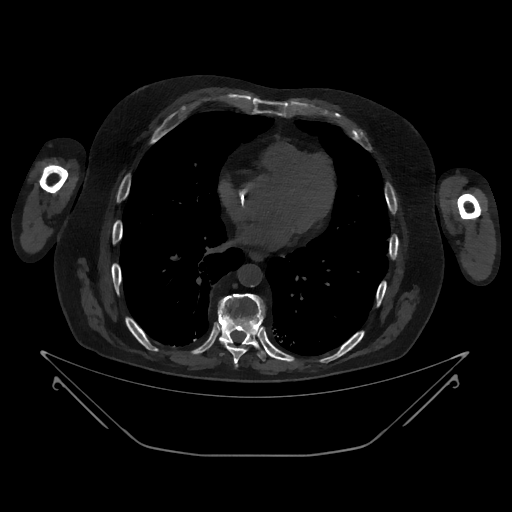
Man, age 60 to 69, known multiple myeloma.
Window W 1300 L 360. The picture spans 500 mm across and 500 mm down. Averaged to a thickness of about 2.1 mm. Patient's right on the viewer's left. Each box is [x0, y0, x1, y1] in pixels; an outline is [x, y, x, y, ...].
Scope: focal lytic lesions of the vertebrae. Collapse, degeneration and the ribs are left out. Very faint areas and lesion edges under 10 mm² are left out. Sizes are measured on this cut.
Axial CT slice of the trunk, 40 keV virtual monoenergetic image; non-contrast, dual-layer spectral CT.
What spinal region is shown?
The slice lies in the thoracic spine.
The slice cuts parts of T9 and T10.
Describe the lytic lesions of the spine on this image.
33 x 21 mm focal osteolytic lesion, outline [243, 297, 250, 298, 255, 302, 258, 311, 253, 316, 249, 314, 248, 316, 237, 316, 233, 319, 229, 314, 226, 314, 226, 305, 228, 307, 230, 304, 233, 303, 233, 301, 234, 304, 235, 302, 235, 306, 238, 307, 238, 299].